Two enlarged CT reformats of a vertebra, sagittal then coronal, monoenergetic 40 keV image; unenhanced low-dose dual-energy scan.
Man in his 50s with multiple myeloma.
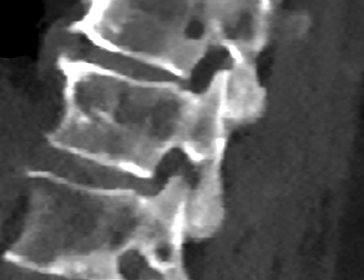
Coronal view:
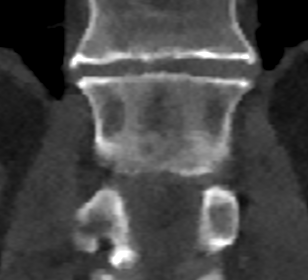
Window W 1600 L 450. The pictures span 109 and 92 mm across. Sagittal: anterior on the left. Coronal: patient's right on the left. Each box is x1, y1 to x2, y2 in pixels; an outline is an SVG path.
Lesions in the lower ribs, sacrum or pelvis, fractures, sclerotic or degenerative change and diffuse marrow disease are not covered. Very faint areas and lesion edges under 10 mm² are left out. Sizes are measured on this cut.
Thoracic and lumbar spine.
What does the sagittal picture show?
- 7 by 6 mm osteolytic lesion, at x1=185 y1=16 x2=203 y2=38.
- 9 by 7 mm osteolytic lesion, at x1=75 y1=86 x2=102 y2=111.
- 14 by 9 mm osteolytic lesion, at x1=146 y1=100 x2=178 y2=140.
- 6 by 4 mm osteolytic lesion, at x1=110 y1=229 x2=122 y2=248.
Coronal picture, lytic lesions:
- Partly shown osteolytic lesion, at x1=151 y1=0 x2=182 y2=7.
- 12 by 7 mm osteolytic lesion, at x1=102 y1=97 x2=124 y2=135.
- 6 by 4 mm osteolytic lesion, at x1=207 y1=101 x2=221 y2=122.
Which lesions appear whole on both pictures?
Sagittal x1=146 y1=100 x2=178 y2=140 matches coronal x1=102 y1=97 x2=124 y2=135; AP 10 mm, transverse 7 mm, craniocaudal 12 mm.